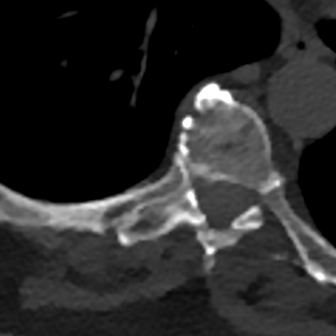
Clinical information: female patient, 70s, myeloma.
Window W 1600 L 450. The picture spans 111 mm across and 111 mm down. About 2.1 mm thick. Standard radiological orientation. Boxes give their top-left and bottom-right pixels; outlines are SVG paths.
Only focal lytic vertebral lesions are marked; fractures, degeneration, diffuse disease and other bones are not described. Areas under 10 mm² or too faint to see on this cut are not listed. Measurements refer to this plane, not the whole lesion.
Spine CT, axial close-up, virtual monoenergetic reconstruction at 40 keV; non-contrast, dual-layer spectral CT.
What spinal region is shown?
The slice lies in the thoracic spine.
Levels in the slice: T6 and T7.
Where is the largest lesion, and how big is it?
Osteolytic lesion, 6 mm, at x1=241 y1=121 x2=253 y2=136.